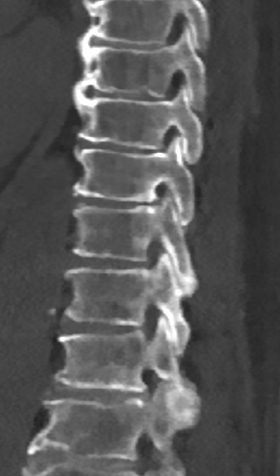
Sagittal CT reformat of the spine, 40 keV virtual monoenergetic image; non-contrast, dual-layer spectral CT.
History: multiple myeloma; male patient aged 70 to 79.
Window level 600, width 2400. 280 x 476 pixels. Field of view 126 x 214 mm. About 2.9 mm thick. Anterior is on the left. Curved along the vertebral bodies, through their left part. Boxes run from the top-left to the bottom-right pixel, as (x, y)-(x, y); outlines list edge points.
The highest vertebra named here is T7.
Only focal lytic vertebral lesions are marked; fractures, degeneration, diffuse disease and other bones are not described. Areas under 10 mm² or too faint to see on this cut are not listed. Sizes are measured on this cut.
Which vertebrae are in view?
Vertebrae in view: T7 to L3.
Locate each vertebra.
T7: (83, 0)-(209, 49); T8: (77, 28)-(206, 107); T9: (75, 88)-(202, 163); T10: (75, 137)-(193, 224); T11: (73, 198)-(195, 292); T12: (65, 254)-(189, 354); L1: (56, 318)-(198, 425); L2: (27, 383)-(186, 475); L3: (23, 463)-(168, 475)
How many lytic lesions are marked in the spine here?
One focal lytic lesion.
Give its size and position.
- 13 mm focal lytic lesion, in 2 parts (size of the first), (106, 53)-(127, 79) and (138, 58)-(148, 80).